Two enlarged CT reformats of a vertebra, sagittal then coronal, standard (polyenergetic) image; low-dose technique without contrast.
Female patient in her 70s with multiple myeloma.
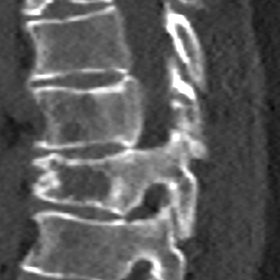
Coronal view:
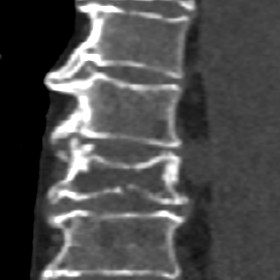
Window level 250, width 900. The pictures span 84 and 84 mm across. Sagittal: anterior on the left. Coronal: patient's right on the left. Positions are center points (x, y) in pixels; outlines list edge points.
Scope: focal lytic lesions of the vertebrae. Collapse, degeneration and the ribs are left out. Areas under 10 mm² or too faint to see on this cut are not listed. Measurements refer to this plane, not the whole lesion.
Thoracic spine.
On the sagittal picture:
- Osteolytic lesion, 7 mm, at center (73, 131).
- Osteolytic lesion, 7 mm, at center (87, 105).
- Osteolytic lesion, 17 mm, at center (82, 182); attenuation near 50 HU.
- Osteolytic lesion, 6 mm, at center (68, 239).
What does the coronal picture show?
- Osteolytic lesion, 6 mm, at center (157, 128).
- Osteolytic lesion, 30 mm, at center (121, 181); attenuation near 40 HU.
- Osteolytic lesion, 21 mm, at center (129, 232); attenuation near 60 HU.
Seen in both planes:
Sagittal center (73, 131) matches coronal center (157, 128); AP 6 mm, transverse 4 mm, craniocaudal 5 mm.
Sagittal center (82, 182) matches coronal center (121, 181); AP 15 mm, transverse 30 mm, craniocaudal 11 mm.
Sagittal center (68, 239) matches coronal center (129, 232); AP 5 mm, transverse 21 mm, craniocaudal 9 mm.